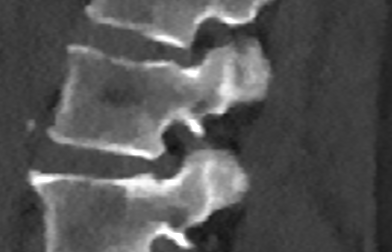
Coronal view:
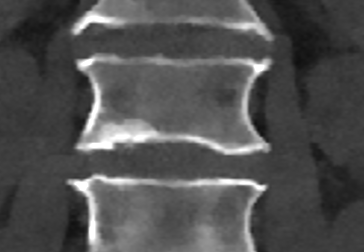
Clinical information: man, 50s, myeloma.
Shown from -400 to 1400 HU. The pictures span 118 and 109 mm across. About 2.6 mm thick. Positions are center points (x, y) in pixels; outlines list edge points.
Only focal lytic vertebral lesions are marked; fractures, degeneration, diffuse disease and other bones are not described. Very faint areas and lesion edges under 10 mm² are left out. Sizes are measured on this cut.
Sagittal and coronal CT close-ups of one vertebra, virtual monoenergetic reconstruction at 40 keV; unenhanced low-dose dual-energy scan.
The pictures show the lumbar spine.
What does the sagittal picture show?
[{"label": "focal lytic lesion", "size": "12 x 7 mm", "location": "center (119, 95)"}]
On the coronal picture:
[{"label": "focal lytic lesion", "size": "7 x 6 mm", "location": "center (225, 97)"}]
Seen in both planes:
Sagittal center (119, 95) matches coronal center (225, 97); AP 12 mm, transverse 6 mm, craniocaudal 7 mm.